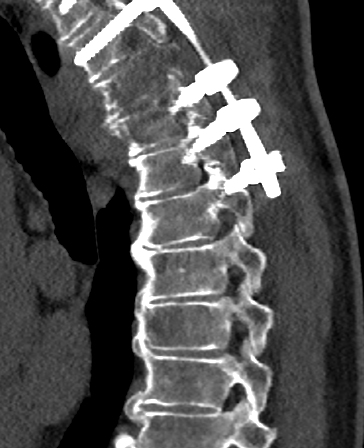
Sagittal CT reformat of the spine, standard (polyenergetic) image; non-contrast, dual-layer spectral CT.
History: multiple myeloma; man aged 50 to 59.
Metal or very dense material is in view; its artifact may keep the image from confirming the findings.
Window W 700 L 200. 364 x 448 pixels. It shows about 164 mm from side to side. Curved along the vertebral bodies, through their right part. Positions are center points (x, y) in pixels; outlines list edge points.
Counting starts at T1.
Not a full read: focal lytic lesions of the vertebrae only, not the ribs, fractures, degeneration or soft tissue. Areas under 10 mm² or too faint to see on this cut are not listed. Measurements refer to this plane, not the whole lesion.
The image shows T1 to T10.
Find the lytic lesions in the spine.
[{"label": "focal osteolytic lesion", "size": "10 by 5 mm", "location": "center (161, 263)"},
{"label": "focal osteolytic lesion", "size": "18 by 13 mm", "location": "outline (173, 307) (179, 307) (181, 309) (181, 313) (178, 317) (183, 323) (170, 338) (157, 339) (155, 333) (147, 327) (147, 321) (155, 316) (156, 312) (163, 310) (169, 311)"}]